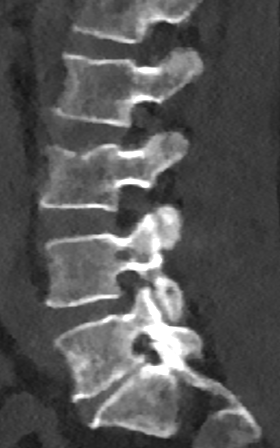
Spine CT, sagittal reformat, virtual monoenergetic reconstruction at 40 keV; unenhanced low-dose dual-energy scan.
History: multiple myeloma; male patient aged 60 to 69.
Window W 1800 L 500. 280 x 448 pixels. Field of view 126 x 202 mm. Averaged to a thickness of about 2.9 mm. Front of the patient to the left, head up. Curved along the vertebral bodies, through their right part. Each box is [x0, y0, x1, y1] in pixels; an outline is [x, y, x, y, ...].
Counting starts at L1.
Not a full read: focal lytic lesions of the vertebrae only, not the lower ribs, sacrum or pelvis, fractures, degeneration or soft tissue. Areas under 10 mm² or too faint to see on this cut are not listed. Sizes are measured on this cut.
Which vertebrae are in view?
The image shows L1 to L5.
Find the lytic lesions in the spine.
Lytic lesion, partly visible, at [84, 0, 104, 22].
Lytic lesion, partly visible, at [114, 0, 131, 12].
Lytic lesion, 20 by 12 mm, at [97, 72, 141, 98].
Lytic lesion, 6 by 3 mm, at [73, 188, 81, 199].
Lytic lesion, 8 by 4 mm, at [114, 251, 130, 260].